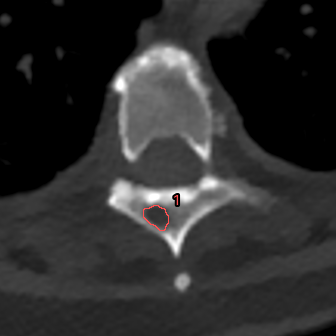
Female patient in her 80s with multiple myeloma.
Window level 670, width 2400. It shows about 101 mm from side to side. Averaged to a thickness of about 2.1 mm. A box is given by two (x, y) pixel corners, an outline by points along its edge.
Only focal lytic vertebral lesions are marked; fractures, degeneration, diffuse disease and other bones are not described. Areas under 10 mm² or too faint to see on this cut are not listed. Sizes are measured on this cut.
Transverse CT image centered on the spine, virtual monoenergetic reconstruction at 40 keV; low-dose technique without contrast.
Thoracic spine.
Level: T4.
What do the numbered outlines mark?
1. 0.8 x 0.6 cm focal osteolytic lesion, at (144, 206)-(167, 229).